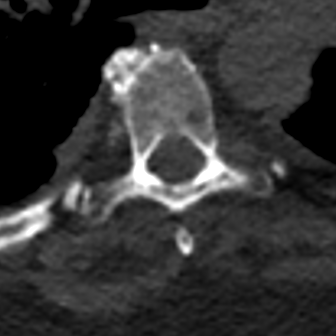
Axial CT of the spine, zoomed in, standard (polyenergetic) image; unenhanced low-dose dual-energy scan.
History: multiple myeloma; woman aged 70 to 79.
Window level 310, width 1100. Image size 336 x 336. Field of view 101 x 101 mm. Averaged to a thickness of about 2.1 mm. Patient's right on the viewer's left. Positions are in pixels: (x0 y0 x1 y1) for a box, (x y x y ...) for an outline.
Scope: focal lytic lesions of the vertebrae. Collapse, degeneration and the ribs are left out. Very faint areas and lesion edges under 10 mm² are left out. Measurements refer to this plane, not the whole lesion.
The slice lies in the thoracic spine.
Level: T5.
Vertebra: (82 45 256 220).
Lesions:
[{"label": "focal osteolytic lesion", "size": "0.5 x 0.3 cm", "location": "(135 88 149 101)"},
{"label": "focal osteolytic lesion", "size": "0.6 x 0.4 cm", "location": "(186 110 205 122)"}]